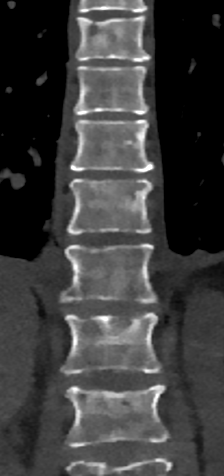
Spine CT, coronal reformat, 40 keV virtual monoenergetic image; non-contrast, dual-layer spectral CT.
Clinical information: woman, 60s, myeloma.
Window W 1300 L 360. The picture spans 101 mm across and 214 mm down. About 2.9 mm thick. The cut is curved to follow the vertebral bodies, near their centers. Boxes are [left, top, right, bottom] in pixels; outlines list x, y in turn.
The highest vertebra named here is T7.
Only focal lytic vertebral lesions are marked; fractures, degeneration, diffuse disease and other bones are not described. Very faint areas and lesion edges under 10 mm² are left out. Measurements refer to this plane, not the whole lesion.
Vertebrae in view: T7 to L3.
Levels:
T7: [78, 0, 146, 11]; T8: [75, 17, 148, 61]; T9: [73, 67, 148, 113]; T10: [69, 120, 153, 170]; T11: [67, 180, 150, 233]; T12: [60, 244, 155, 302]; L1: [60, 313, 160, 373]; L2: [66, 386, 168, 445]; L3: [67, 458, 170, 475]
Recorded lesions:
- Osteolytic lesion, 5 x 4 mm, at [88, 26, 98, 35].
- Osteolytic lesion, 6 x 4 mm, at [126, 286, 137, 297].
- Osteolytic lesion, 5 x 4 mm, at [132, 249, 142, 257].
- Osteolytic lesion, 10 x 6 mm, at [82, 322, 102, 335].
- Osteolytic lesion, partly visible, seen as 2 separate areas, outline [154, 463, 163, 464, 163, 473, 157, 475, 104, 475, 112, 473, 120, 474, 123, 471, 132, 469, 138, 473, 141, 470, 141, 467] and [73, 465, 96, 475].